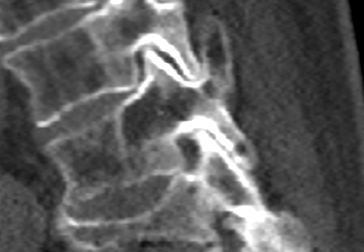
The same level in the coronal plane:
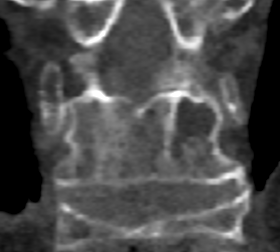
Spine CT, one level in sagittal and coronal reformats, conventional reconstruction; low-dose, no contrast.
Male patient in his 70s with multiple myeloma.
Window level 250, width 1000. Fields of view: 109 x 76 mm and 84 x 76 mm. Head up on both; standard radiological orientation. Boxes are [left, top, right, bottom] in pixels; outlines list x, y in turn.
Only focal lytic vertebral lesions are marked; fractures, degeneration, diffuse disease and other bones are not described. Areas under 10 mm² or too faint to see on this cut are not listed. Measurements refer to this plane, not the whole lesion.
The pictures show the thoracic and lumbar spine.
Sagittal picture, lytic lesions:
Focal lytic lesion, partly visible, seen as 2 separate areas, [11, 0, 33, 21] and [34, 0, 58, 6].
Focal lytic lesion, 2.5 x 1.6 cm, outline [78, 31, 91, 42, 91, 49, 78, 66, 84, 69, 93, 62, 97, 63, 104, 73, 101, 85, 94, 90, 86, 90, 80, 82, 76, 97, 68, 99, 60, 92, 58, 106, 50, 108, 43, 101, 47, 75, 56, 73, 53, 59, 60, 52, 74, 55, 79, 51, 79, 42, 76, 39].
Focal lytic lesion, 2.2 x 1.3 cm, seen as 2 separate areas, of which the first was measured, outline [153, 87, 156, 88, 162, 103, 177, 93, 186, 102, 185, 110, 182, 117, 171, 126, 150, 127, 139, 146, 129, 144, 125, 137, 125, 110, 140, 101] and [73, 151, 120, 182].
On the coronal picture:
Focal lytic lesion, 1.8 x 1.2 cm, at [171, 99, 215, 157].
Focal lytic lesion, 0.5 x 0.4 cm, at [73, 225, 88, 238].